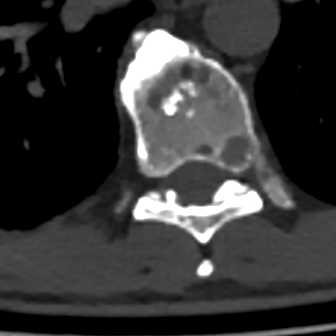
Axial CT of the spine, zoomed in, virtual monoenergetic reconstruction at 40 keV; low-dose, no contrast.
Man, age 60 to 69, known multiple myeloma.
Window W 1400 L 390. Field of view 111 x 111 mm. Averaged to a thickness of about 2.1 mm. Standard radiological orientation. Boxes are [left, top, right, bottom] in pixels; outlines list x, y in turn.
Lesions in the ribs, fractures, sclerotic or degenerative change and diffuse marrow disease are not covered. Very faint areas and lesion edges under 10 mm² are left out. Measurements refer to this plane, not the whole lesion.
Region: thoracic spine.
The vertebra's cross-section is at [121, 32, 262, 241].
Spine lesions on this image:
Focal osteolytic lesion, 10 x 6 mm, outline [186, 63, 197, 71, 207, 68, 208, 81, 201, 82, 196, 77, 190, 82, 183, 81, 180, 78, 180, 69].
Focal osteolytic lesion, 5 x 3 mm, at [198, 145, 211, 153].
Focal osteolytic lesion, 11 x 8 mm, outline [234, 136, 246, 139, 247, 148, 243, 161, 228, 164, 222, 161, 221, 153, 227, 146, 228, 139].